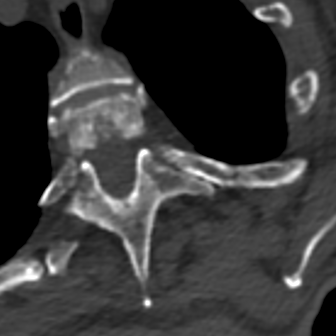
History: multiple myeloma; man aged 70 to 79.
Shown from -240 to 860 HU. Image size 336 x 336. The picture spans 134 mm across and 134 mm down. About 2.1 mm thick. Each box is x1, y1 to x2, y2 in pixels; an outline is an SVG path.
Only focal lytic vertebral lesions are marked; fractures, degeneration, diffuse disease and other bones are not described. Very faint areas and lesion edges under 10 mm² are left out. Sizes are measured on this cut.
Transverse CT image centered on the spine, standard (polyenergetic) image; unenhanced low-dose dual-energy scan.
Thoracic spine.
Findings:
No lytic lesion is recorded on this cut.